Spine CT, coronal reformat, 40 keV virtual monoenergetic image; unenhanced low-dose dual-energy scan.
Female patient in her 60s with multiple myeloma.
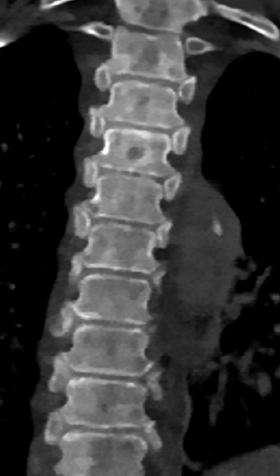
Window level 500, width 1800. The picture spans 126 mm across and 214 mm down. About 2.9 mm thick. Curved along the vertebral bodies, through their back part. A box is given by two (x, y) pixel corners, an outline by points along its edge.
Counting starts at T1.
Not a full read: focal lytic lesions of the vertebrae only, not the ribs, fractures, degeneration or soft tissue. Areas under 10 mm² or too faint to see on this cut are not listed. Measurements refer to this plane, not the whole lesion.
Levels shown: T1 to T10.
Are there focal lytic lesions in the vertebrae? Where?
| Finding | Size | Location |
|---|---|---|
| focal lytic lesion | 7 mm | (86, 201)-(98, 211) |
| focal lytic lesion | 8 mm | (128, 286)-(143, 299) |
| focal lytic lesion | 5 mm | (130, 342)-(137, 351) |
| focal lytic lesion | 6 mm | (123, 441)-(134, 451) |